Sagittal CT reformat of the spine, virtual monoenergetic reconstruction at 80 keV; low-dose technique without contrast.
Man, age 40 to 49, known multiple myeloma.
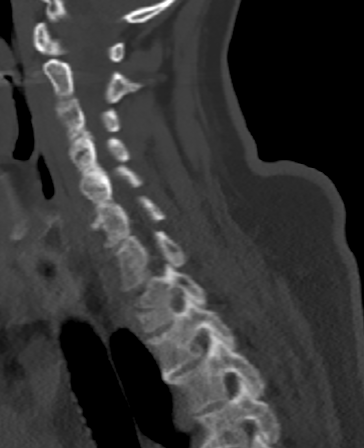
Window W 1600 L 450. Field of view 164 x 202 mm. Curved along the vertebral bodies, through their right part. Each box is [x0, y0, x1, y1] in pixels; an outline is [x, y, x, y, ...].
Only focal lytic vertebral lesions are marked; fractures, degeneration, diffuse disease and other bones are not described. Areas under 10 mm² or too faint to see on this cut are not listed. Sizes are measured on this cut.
Vertebrae in view: C1 to T5.
Lesions:
0.5 x 0.3 cm osteolytic lesion, at [222, 431, 232, 438].